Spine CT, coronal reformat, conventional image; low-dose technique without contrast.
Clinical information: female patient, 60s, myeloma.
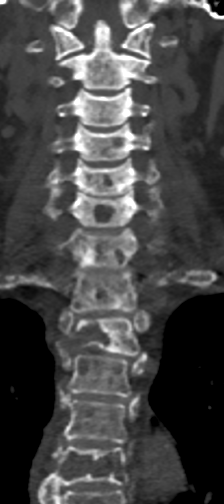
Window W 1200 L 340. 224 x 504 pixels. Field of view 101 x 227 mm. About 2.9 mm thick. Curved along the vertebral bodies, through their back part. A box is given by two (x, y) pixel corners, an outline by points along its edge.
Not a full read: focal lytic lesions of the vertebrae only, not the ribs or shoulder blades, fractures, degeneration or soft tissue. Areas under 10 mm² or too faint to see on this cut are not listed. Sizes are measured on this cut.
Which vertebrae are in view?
Vertebrae in view: C1 to T6.
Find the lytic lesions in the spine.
5 x 4 mm lytic lesion, at (103, 176)-(111, 185).
9 x 8 mm lytic lesion, at (95, 205)-(113, 221); mean about 20 HU.
6 x 3 mm lytic lesion, at (116, 250)-(122, 261).
5 x 2 mm lytic lesion, at (82, 280)-(87, 291).
17 x 9 mm lytic lesion, at (71, 325)-(109, 345); mean about 60 HU.
7 x 5 mm lytic lesion, at (77, 359)-(87, 374).
5 x 3 mm lytic lesion, at (86, 409)-(94, 417).
4 x 4 mm lytic lesion, at (109, 412)-(118, 420).
30 x 13 mm lytic lesion, outline (70, 452) (80, 456) (90, 456) (94, 461) (110, 453) (117, 454) (122, 466) (121, 475) (124, 480) (118, 480) (112, 472) (105, 476) (93, 476) (87, 472) (71, 479) (65, 479) (58, 468); mean about 50 HU.
Partly shown lytic lesion, at (86, 497)-(102, 503).